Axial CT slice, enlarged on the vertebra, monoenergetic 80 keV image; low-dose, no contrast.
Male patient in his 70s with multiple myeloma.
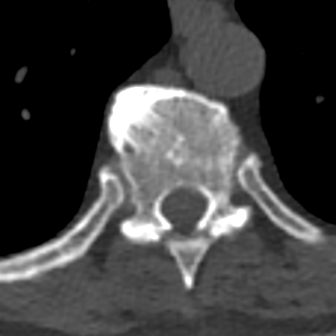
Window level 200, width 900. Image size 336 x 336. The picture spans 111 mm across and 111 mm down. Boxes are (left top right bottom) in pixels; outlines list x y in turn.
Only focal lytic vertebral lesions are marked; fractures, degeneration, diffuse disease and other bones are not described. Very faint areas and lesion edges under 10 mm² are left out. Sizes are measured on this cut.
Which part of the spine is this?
Thoracic spine.
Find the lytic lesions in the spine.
No focal lytic lesion is marked on this image.